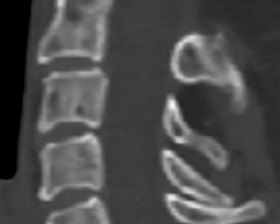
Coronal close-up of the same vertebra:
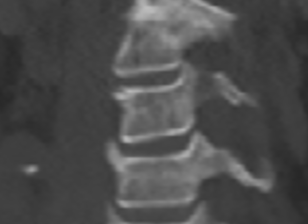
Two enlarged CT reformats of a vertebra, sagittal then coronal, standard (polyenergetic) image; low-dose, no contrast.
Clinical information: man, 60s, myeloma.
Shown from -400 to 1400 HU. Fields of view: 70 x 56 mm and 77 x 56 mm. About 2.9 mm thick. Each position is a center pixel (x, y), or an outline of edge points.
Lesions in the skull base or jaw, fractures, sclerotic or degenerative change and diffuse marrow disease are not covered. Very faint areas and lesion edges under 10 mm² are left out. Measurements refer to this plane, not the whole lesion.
Region: cervical spine.
Centered on C3. Neighbors in view: C2, C4 and C5.
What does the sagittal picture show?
No lytic lesion was outlined on this cut.
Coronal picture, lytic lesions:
No lytic lesion was outlined on this cut.